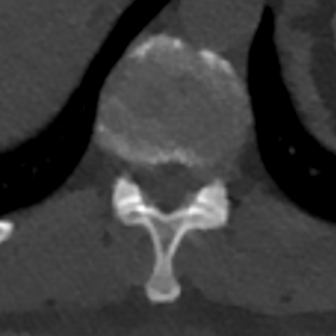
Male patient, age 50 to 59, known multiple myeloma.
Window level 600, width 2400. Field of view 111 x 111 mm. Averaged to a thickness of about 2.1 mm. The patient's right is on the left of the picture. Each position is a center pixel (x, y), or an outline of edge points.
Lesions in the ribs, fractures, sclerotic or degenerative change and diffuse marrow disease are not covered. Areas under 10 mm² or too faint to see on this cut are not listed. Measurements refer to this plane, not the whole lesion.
Axial CT slice, enlarged on the vertebra, virtual monoenergetic reconstruction at 40 keV; low-dose technique without contrast.
The slice lies in the thoracic spine.
Spine lesions on this image:
No focal lytic lesion is marked on this image.